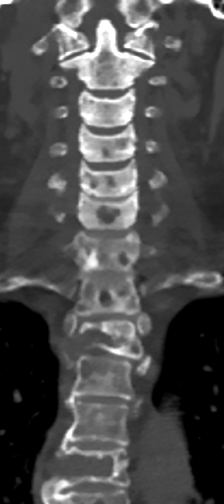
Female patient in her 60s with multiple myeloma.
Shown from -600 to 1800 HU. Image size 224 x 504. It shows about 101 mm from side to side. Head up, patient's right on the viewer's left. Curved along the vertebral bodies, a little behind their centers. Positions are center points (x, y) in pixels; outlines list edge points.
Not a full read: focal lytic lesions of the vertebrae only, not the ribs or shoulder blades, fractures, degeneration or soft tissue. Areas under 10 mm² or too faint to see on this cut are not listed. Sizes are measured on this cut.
Coronal reconstruction of a spine CT, 40 keV virtual monoenergetic image; low-dose, no contrast.
Levels shown: C1 to T6.
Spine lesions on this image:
| Finding | Size | Location |
|---|---|---|
| lytic lesion | 10 by 6 mm | center (108, 215) |
| lytic lesion | 5 by 3 mm | center (123, 259) |
| lytic lesion | 6 by 5 mm | in 2 parts (size of the first), center (104, 296) and center (88, 290) |
| lytic lesion | 19 by 7 mm | center (101, 337) |
| lytic lesion | 8 by 7 mm | in 2 parts (size of the first), center (88, 369) and center (122, 388) |
| lytic lesion | 4 by 4 mm | in 2 parts (size of the first), center (113, 429) and center (117, 416) |
| lytic lesion | 24 by 11 mm | center (85, 465) |